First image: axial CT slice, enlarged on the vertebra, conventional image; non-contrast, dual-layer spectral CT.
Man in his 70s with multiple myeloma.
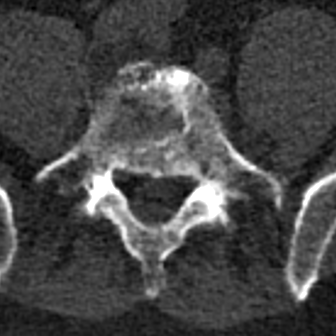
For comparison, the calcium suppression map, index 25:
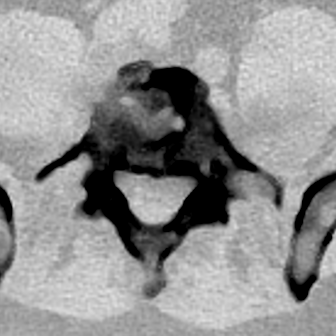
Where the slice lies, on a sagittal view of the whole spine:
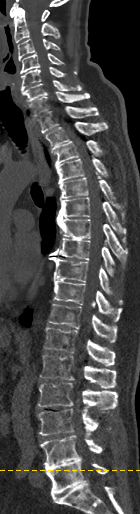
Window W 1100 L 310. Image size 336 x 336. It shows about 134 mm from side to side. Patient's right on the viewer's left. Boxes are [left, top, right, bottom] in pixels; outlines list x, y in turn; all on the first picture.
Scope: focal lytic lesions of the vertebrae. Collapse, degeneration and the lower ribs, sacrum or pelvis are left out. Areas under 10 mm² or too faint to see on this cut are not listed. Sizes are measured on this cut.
Level: L5.
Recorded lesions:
[{"label": "lytic lesion", "size": "9 x 6 mm", "location": "[59, 162, 79, 177]"},
{"label": "lytic lesion", "size": "27 x 10 mm", "location": "outline [123, 97, 137, 100, 138, 105, 148, 117, 154, 117, 159, 112, 167, 110, 172, 117, 181, 117, 184, 125, 179, 130, 172, 128, 167, 121, 159, 121, 149, 128, 143, 122, 139, 124, 134, 119, 136, 112, 128, 104, 121, 102]"}]